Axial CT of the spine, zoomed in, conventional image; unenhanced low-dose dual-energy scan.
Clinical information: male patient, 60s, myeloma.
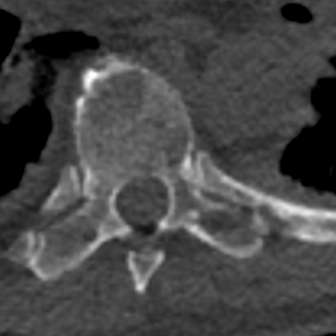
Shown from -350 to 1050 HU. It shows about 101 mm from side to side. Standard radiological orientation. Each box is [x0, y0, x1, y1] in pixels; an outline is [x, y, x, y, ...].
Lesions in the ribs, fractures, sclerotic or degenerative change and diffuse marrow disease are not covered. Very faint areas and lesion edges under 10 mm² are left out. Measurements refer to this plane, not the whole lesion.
Region: thoracic spine.
Vertebra: [28, 59, 261, 280].
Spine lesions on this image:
Lytic lesion, 21 x 12 mm, at [90, 72, 141, 129]. 11 x 6 mm lytic lesion, at [165, 134, 187, 165].
In all, two lytic lesions on this image. Largest: 21 x 12 mm.